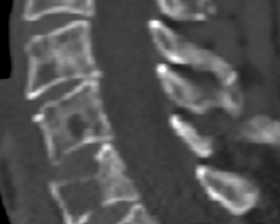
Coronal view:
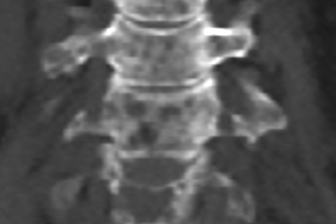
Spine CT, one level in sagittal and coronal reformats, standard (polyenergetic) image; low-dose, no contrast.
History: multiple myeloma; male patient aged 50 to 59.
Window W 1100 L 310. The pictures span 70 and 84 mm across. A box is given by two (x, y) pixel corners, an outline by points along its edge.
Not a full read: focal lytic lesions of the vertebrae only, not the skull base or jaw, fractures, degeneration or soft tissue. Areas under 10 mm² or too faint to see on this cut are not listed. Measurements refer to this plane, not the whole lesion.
Cervical spine.
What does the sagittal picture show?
[{"label": "focal osteolytic lesion", "size": "5 mm", "location": "(36, 64)-(55, 82)"},
{"label": "focal osteolytic lesion", "size": "5 mm", "location": "(68, 115)-(86, 136)"},
{"label": "focal osteolytic lesion", "size": "14 mm", "location": "outline (93, 164) (97, 164) (97, 170) (83, 178) (97, 180) (102, 195) (100, 206) (73, 214) (60, 194) (60, 188)"}]
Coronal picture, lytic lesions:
[{"label": "focal osteolytic lesion", "size": "7 mm", "location": "outline (146, 123) (156, 130) (156, 137) (151, 142) (131, 144) (131, 137)"},
{"label": "focal osteolytic lesion", "size": "partly shown", "location": "outline (143, 180) (170, 181) (172, 196) (168, 202) (169, 216) (159, 217) (150, 223) (137, 223) (127, 211) (120, 189) (123, 185)"}]
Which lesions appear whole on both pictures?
The lesion at (68, 115)-(86, 136) (sagittal) is the one at (130, 123)-(157, 145) (coronal): 5 mm front to back, 7 mm side to side, 6 mm tall.